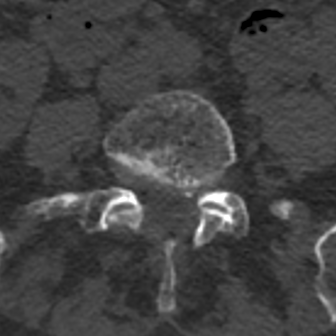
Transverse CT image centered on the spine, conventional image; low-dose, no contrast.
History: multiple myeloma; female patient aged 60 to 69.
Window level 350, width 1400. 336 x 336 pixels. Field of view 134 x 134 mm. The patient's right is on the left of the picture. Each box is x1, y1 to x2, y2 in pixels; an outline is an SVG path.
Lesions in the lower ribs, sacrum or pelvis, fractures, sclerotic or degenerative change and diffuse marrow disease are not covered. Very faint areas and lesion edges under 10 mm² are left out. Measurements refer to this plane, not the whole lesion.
Lumbar spine.
Spine lesions on this image:
6 by 4 mm osteolytic lesion, at x1=183 y1=119 x2=194 y2=133.
Total: one osteolytic lesion.